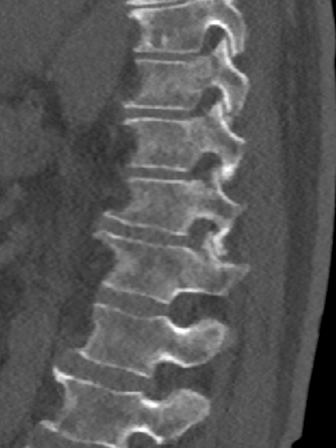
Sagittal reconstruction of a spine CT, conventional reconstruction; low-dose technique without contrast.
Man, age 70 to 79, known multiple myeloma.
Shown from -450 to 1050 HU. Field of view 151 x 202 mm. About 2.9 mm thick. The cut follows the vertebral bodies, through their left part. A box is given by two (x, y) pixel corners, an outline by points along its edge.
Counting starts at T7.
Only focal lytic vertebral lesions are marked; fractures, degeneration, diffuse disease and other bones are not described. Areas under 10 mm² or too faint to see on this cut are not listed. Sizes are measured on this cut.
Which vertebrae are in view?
Vertebrae in view: T7 to L2.
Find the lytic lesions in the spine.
Lytic lesion, 8 mm, at (183, 37)-(197, 47).
Lytic lesion, 7 mm, at (125, 321)-(137, 334).
Lytic lesion, 7 mm, at (61, 418)-(73, 431).